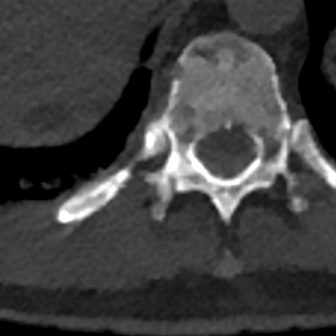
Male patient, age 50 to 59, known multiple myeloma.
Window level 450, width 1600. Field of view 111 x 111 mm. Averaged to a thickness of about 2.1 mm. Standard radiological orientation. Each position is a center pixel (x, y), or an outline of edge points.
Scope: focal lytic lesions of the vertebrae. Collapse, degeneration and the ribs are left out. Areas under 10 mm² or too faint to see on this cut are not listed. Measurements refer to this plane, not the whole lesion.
Spine CT, axial close-up, 40 keV virtual monoenergetic image; low-dose technique without contrast.
Region: thoracic spine.
Level: T11.
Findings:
5 mm focal osteolytic lesion, at center (178, 70). Focal osteolytic lesion, 6 mm, seen as 2 separate areas, of which the first was measured, center (187, 134) and center (187, 110). Focal osteolytic lesion, 18 mm, outline (217, 40) (238, 40) (247, 50) (244, 61) (238, 65) (234, 64) (232, 48) (217, 48) (215, 50) (217, 62) (211, 62) (203, 56) (193, 56) (193, 49) (211, 48). Focal osteolytic lesion, 10 mm, outline (261, 129) (264, 129) (280, 145) (277, 153) (267, 160) (263, 158) (266, 153) (266, 144) (260, 134).
Summary: four focal osteolytic lesions. The largest measures 18 mm.